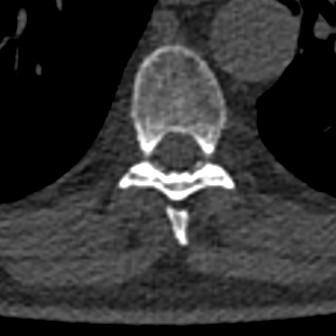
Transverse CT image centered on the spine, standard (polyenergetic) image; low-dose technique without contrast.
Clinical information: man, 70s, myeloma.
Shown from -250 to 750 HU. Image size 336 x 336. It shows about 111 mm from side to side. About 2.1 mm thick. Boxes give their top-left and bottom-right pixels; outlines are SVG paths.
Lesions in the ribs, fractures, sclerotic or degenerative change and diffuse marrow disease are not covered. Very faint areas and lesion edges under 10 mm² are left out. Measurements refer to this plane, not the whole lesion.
Region: thoracic spine.
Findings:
Lytic lesion, 6 x 3 mm, at x1=185 y1=58 x2=196 y2=73.